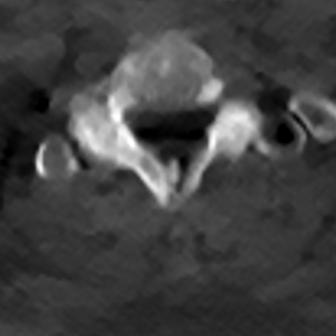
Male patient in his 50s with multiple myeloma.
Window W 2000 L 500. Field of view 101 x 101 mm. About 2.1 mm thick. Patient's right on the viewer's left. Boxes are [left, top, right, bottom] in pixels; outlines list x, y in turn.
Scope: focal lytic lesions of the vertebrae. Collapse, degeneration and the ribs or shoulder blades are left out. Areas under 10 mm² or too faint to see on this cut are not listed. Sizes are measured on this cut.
Axial CT of the spine, zoomed in, monoenergetic 40 keV image; low-dose, no contrast.
Cervical and thoracic spine.
Levels in the slice: C7 and T1.
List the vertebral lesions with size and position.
No focal lytic lesion is marked on this image.